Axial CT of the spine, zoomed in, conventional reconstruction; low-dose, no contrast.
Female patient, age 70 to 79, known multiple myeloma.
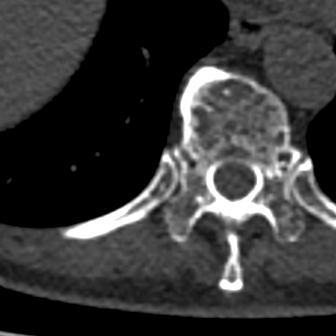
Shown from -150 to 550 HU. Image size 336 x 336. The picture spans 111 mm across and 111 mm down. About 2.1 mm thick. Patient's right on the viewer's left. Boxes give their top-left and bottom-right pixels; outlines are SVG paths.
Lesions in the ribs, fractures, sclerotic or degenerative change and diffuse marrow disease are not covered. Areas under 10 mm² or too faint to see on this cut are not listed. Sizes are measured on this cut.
Thoracic spine.
Findings:
Lytic lesion, 16 x 9 mm, in 3 parts (size of the first), x1=207 y1=79 x2=251 y2=110, x1=193 y1=108 x2=215 y2=149 and x1=223 y1=147 x2=248 y2=158; attenuation near 40 HU. 4 x 3 mm lytic lesion, at x1=274 y1=132 x2=283 y2=143. 4 x 3 mm lytic lesion, at x1=278 y1=153 x2=289 y2=161.
Total: three lytic lesions. The largest measures 16 x 9 mm.